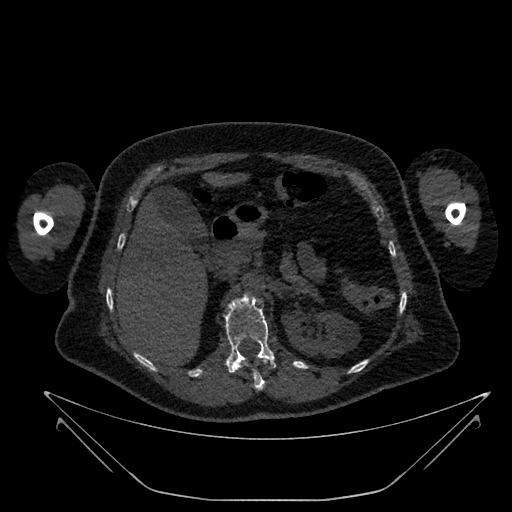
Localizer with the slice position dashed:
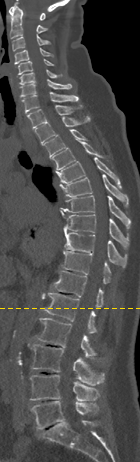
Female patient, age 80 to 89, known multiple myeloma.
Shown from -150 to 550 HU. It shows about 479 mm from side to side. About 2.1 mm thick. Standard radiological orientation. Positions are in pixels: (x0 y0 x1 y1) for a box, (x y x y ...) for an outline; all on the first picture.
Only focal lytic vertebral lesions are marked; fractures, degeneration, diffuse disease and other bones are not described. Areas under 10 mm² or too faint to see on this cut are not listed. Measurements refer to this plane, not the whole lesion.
First image: transverse CT image of the body, conventional image; non-contrast, dual-layer spectral CT.
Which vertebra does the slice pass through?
The slice cuts parts of T12 and L1.
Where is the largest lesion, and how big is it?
No focal lytic lesion is marked on this image.